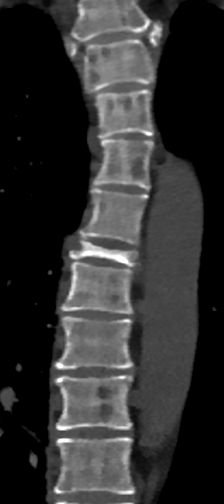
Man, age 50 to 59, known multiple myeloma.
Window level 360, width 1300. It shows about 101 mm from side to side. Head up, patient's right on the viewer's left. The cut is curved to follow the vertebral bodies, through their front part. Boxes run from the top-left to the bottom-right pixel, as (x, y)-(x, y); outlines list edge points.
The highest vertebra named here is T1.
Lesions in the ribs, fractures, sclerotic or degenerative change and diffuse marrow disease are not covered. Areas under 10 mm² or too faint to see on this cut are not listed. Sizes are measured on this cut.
Coronal CT reformat of the spine, monoenergetic 40 keV image; non-contrast, dual-layer spectral CT.
The image shows T1 to T10.
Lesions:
[{"label": "osteolytic lesion", "size": "4 mm", "location": "(89, 55)-(96, 63)"},
{"label": "osteolytic lesion", "size": "6 mm", "location": "(89, 71)-(98, 81)"},
{"label": "osteolytic lesion", "size": "6 mm", "location": "(120, 97)-(131, 109)"},
{"label": "osteolytic lesion", "size": "10 mm", "location": "(130, 157)-(144, 179)"},
{"label": "osteolytic lesion", "size": "7 mm", "location": "(97, 386)-(109, 399)"},
{"label": "osteolytic lesion", "size": "8 mm", "location": "(98, 404)-(112, 419)"}]